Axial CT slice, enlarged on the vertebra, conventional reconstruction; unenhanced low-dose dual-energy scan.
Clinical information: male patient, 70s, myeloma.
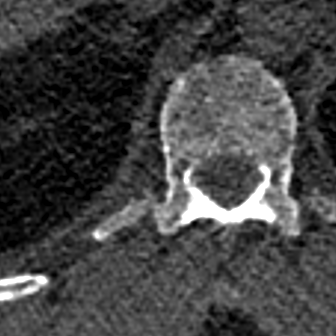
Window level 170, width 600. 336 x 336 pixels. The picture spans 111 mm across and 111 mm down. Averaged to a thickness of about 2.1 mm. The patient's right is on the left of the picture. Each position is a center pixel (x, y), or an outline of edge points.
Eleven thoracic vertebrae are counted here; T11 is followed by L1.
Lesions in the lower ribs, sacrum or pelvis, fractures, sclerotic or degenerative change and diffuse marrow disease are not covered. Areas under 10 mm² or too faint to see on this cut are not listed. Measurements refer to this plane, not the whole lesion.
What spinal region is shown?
Lumbar spine.
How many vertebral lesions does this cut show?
One lytic lesion.
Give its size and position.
- Lytic lesion, 0.7 x 0.5 cm, at center (180, 169).